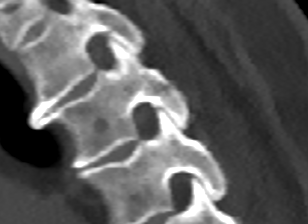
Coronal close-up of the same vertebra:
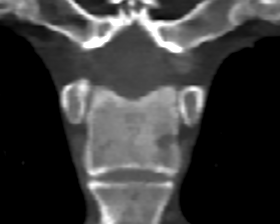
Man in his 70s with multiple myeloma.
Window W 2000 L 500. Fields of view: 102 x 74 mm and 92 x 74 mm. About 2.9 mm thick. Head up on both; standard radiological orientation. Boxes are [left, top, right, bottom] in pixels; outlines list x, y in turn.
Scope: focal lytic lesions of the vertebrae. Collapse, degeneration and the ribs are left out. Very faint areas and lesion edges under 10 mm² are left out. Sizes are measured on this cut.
Sagittal and coronal CT close-ups of one vertebra, monoenergetic 40 keV image; low-dose, no contrast.
Thoracic spine.
The pictures are centered on T3. Also in view: T1, T2, T4 and T5.
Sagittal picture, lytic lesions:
0.5 x 0.4 cm osteolytic lesion, at [94, 118, 108, 132].
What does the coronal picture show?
0.6 x 0.4 cm osteolytic lesion, at [158, 133, 175, 148].
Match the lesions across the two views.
The lesion at [94, 118, 108, 132] (sagittal) is the one at [158, 133, 175, 148] (coronal): 5 mm front to back, 6 mm side to side, 5 mm tall.